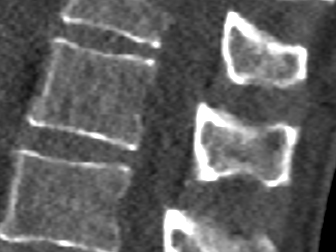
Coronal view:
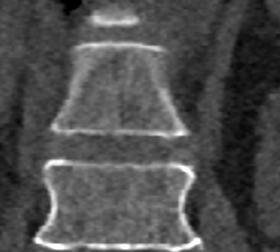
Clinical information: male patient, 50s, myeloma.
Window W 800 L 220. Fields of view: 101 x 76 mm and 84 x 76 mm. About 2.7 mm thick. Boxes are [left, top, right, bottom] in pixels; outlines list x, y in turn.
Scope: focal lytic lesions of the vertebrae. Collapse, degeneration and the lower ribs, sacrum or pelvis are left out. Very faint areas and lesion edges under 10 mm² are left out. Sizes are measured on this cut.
Two enlarged CT reformats of a vertebra, sagittal then coronal, conventional reconstruction; low-dose, no contrast.
The pictures show the thoracic and lumbar spine.
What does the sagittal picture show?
Focal osteolytic lesion, partly shown, outline [149, 0, 175, 2, 171, 11, 160, 13, 159, 23, 152, 23, 143, 13, 143, 9, 150, 8, 153, 4]; attenuation near 80 HU. 6 x 3 mm focal osteolytic lesion, at [60, 99, 71, 119].
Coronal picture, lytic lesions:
Focal osteolytic lesion, 7 x 5 mm, outline [122, 102, 129, 102, 138, 107, 138, 116, 135, 120, 124, 123, 121, 121].
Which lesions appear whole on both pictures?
The lesion at [60, 99, 71, 119] (sagittal) is the one at [121, 102, 138, 123] (coronal): 3 mm front to back, 5 mm side to side, 6 mm tall.